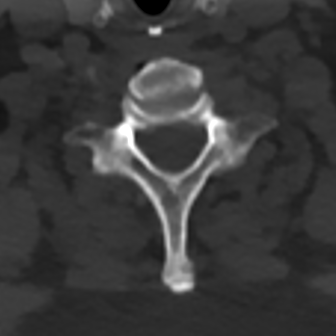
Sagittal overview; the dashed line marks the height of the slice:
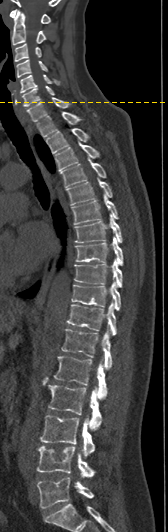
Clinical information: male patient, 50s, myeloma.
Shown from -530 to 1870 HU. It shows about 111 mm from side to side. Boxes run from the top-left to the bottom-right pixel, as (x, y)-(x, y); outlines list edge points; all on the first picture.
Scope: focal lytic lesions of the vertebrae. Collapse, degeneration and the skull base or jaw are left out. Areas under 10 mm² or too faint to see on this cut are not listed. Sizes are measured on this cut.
Top picture: axial CT of the spine, zoomed in, monoenergetic 40 keV image; unenhanced low-dose dual-energy scan.
The slice cuts parts of C6 and C7.
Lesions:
No focal lytic lesion is marked on this image.